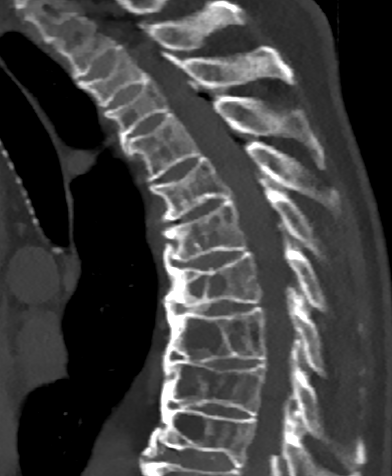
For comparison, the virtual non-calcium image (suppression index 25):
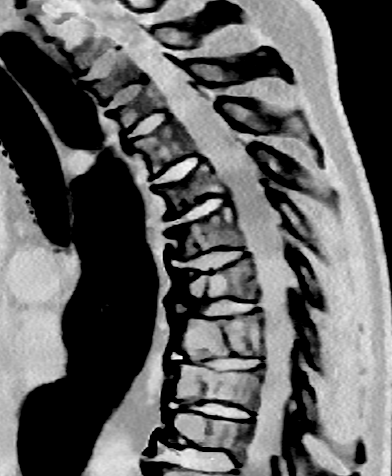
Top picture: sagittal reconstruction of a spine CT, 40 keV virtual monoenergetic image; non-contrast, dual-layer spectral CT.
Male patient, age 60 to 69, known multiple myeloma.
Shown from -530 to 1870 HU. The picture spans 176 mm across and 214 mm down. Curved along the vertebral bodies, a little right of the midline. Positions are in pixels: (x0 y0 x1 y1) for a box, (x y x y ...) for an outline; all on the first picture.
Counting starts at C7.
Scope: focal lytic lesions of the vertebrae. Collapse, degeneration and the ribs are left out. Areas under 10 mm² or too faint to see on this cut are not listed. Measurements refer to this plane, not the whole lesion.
Levels shown: C7 to T11.
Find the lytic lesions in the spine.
[{"label": "focal lytic lesion", "size": "0.8 x 0.4 cm", "location": "(42 5 58 16)"},
{"label": "focal lytic lesion", "size": "0.8 x 0.5 cm", "location": "(122 109 136 125)"},
{"label": "focal lytic lesion", "size": "0.6 x 0.3 cm", "location": "seen as 2 separate areas, of which the first was measured, (155 97 162 108) and (147 85 155 97)"},
{"label": "focal lytic lesion", "size": "0.7 x 0.5 cm", "location": "(159 146 171 159)"},
{"label": "focal lytic lesion", "size": "0.6 x 0.3 cm", "location": "(208 185 221 191)"},
{"label": "focal lytic lesion", "size": "0.9 x 0.5 cm", "location": "(192 226 204 243)"},
{"label": "focal lytic lesion", "size": "0.6 x 0.3 cm", "location": "(224 208 231 220)"},
{"label": "focal lytic lesion", "size": "1.1 x 0.8 cm", "location": "seen as 2 separate areas, of which the first was measured, (209 274 225 296) and (189 276 205 296)"},
{"label": "focal lytic lesion", "size": "1.9 x 1.6 cm", "location": "seen as 3 separate areas, of which the first was measured, (184 320 221 354), (229 322 244 348) and (248 324 258 347)"},
{"label": "focal lytic lesion", "size": "2.8 x 1.5 cm", "location": "seen as 2 separate areas, of which the first was measured, (177 365 237 398) and (240 376 256 402)"},
{"label": "focal lytic lesion", "size": "2.2 x 1.2 cm", "location": "seen as 2 separate areas, of which the first was measured, outline (181 414 200 416 206 425 204 428 205 437 214 436 217 433 215 424 216 422 221 422 219 435 214 440 214 446 209 446 203 441 196 441 183 434 174 424) and (225 424 236 446)"},
{"label": "focal lytic lesion", "size": "partly visible", "location": "(165 472 180 475)"}]